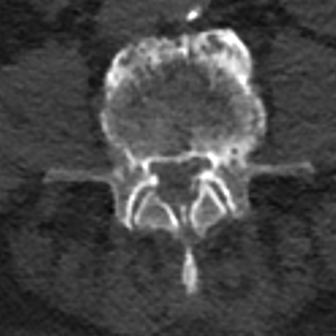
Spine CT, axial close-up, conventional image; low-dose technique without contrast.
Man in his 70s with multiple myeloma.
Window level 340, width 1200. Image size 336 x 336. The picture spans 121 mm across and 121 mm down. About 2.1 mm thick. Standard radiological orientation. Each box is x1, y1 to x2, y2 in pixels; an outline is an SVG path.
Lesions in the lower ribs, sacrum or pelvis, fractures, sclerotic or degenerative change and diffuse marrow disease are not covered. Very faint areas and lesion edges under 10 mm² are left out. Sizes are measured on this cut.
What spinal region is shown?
Lumbar spine.
The vertebra's cross-section is at x1=45 y1=29 x2=312 y2=226.
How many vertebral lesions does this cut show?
One osteolytic lesion.
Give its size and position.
6 mm osteolytic lesion, at x1=166 y1=65 x2=177 y2=80.